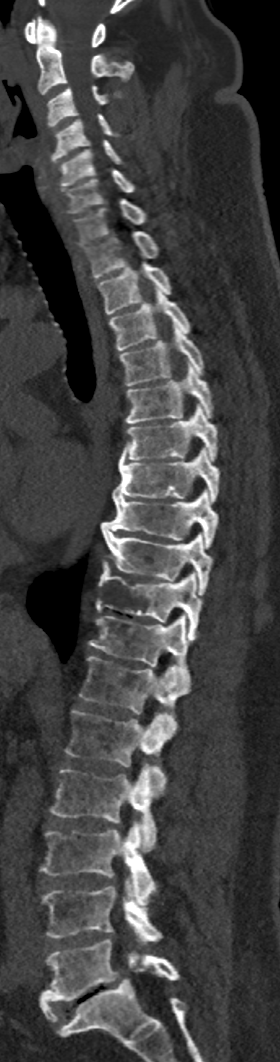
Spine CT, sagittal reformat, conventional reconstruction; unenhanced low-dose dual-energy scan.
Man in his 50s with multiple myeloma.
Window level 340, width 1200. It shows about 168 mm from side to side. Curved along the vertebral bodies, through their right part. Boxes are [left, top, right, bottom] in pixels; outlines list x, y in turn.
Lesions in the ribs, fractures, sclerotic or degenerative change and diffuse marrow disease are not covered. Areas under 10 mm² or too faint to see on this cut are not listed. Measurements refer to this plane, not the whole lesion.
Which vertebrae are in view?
The image shows C1 to L5.
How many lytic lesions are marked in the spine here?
Eleven focal lytic lesions.
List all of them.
Focal lytic lesion, 6 x 4 mm, at [135, 359, 143, 365].
Focal lytic lesion, 7 x 5 mm, at [158, 392, 166, 401].
Focal lytic lesion, 7 x 5 mm, at [164, 470, 174, 478].
Focal lytic lesion, 7 x 5 mm, at [144, 556, 153, 564].
Focal lytic lesion, 30 x 16 mm, outline [110, 580, 119, 581, 133, 597, 142, 597, 148, 601, 148, 606, 145, 610, 143, 612, 140, 608, 132, 607, 121, 609, 111, 603, 104, 603, 102, 600, 103, 587].
Focal lytic lesion, 8 x 5 mm, at [117, 623, 128, 631].
Focal lytic lesion, 18 x 8 mm, seen as 2 separate areas, of which the first was measured, [89, 665, 104, 693] and [105, 684, 115, 699].
Focal lytic lesion, 10 x 6 mm, at [123, 673, 137, 685].
Focal lytic lesion, 5 x 4 mm, at [97, 735, 104, 741].
Focal lytic lesion, 20 x 12 mm, at [66, 836, 97, 856].
Focal lytic lesion, 18 x 10 mm, at [55, 902, 83, 919].